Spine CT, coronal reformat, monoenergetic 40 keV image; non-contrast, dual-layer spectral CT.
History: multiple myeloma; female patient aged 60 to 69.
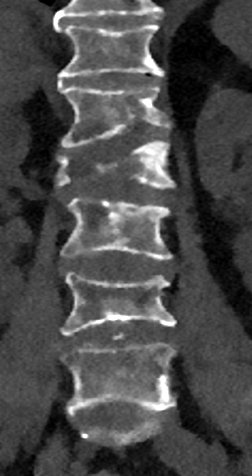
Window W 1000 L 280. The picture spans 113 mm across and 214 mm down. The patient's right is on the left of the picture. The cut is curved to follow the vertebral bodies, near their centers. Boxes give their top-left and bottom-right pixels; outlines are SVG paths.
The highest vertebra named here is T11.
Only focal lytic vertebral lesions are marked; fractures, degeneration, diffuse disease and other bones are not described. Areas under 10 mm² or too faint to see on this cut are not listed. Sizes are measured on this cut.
Vertebrae in view: T11 to L5.
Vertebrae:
T11: x1=54 y1=0 x2=161 y2=25; T12: x1=56 y1=26 x2=163 y2=77; L1: x1=60 y1=87 x2=169 y2=145; L2: x1=58 y1=142 x2=174 y2=187; L3: x1=62 y1=199 x2=170 y2=258; L4: x1=61 y1=273 x2=174 y2=334; L5: x1=64 y1=344 x2=174 y2=410
Recorded lesions:
Focal lytic lesion, 12 by 3 mm, at x1=75 y1=125 x2=100 y2=139.
Focal lytic lesion, 16 by 12 mm, at x1=77 y1=202 x2=107 y2=231.
Focal lytic lesion, 6 by 3 mm, at x1=139 y1=292 x2=149 y2=301.
Focal lytic lesion, 6 by 5 mm, at x1=149 y1=362 x2=161 y2=373.